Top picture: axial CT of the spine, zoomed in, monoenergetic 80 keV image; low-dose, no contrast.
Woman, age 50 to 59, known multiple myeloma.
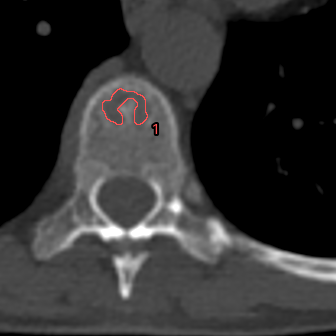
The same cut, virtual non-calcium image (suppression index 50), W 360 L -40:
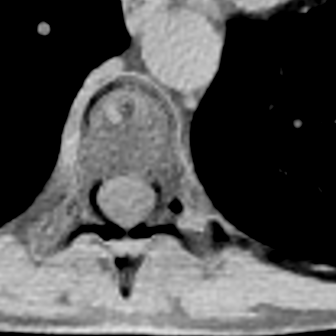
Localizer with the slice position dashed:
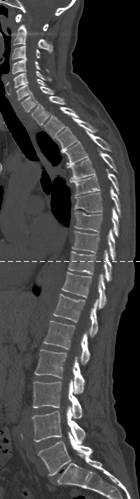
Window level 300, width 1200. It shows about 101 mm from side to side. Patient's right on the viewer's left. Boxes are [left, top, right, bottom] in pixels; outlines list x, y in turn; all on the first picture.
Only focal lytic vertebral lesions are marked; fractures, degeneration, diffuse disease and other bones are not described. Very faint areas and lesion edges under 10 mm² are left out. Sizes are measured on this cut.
Levels in the slice: T9 and T10.
Vertebra: [32, 79, 219, 263].
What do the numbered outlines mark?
1. Focal lytic lesion, 1.4 x 1.0 cm, outline [120, 89, 143, 98, 146, 116, 141, 122, 135, 121, 138, 102, 133, 97, 127, 97, 116, 108, 121, 116, 120, 123, 107, 117, 103, 103, 110, 101].